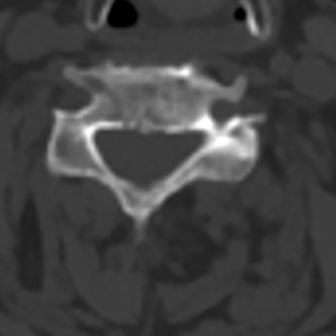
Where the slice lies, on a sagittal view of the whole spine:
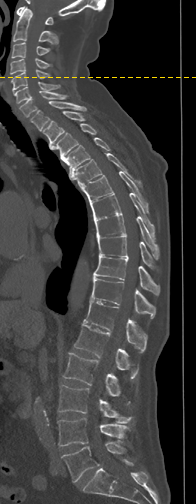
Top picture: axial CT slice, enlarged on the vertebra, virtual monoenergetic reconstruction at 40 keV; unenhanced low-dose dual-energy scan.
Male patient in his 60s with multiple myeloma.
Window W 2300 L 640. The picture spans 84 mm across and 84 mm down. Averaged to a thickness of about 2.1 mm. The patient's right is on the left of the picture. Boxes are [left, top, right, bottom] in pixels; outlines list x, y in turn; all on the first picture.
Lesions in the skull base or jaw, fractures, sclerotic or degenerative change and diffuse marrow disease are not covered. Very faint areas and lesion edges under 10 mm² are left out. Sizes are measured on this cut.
Level: C5.
Lesions:
No lytic lesion was outlined on this cut.